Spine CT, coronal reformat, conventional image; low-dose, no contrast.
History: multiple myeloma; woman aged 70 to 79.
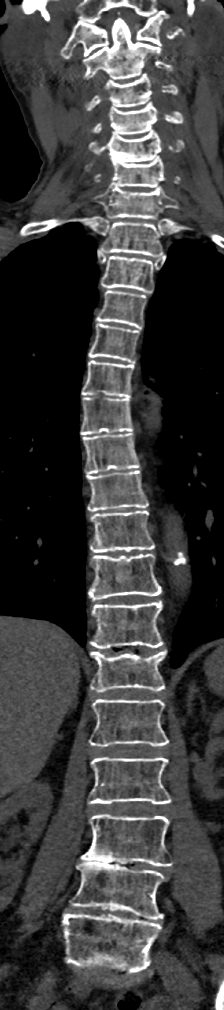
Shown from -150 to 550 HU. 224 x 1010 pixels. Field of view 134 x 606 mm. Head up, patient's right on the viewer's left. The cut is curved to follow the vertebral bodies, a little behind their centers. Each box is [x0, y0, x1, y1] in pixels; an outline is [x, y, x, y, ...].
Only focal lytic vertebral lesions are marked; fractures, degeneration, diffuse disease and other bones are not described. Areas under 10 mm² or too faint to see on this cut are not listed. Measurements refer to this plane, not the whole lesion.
Vertebrae in view: C1 to L5.
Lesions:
| Finding | Size | Location |
|---|---|---|
| focal osteolytic lesion | 9 mm | [134, 83, 145, 92] |
| focal osteolytic lesion | 8 mm | [142, 139, 153, 150] |
| focal osteolytic lesion | 6 mm | [144, 277, 149, 285] |
| focal osteolytic lesion | 15 mm | [95, 329, 105, 352] |
| focal osteolytic lesion | 8 mm | [93, 381, 104, 389] |
| focal osteolytic lesion | 12 mm | [120, 371, 125, 389] |
| focal osteolytic lesion | 8 mm | [94, 399, 100, 411] |
| focal osteolytic lesion | 6 mm | seen as 2 separate areas, of which the first was measured, [95, 457, 99, 465] and [102, 458, 106, 464] |
| focal osteolytic lesion | 6 mm | [128, 522, 133, 531] |
| focal osteolytic lesion | 10 mm | [132, 560, 141, 575] |
| focal osteolytic lesion | 6 mm | [127, 611, 134, 620] |
| focal osteolytic lesion | 5 mm | [92, 736, 99, 742] |
| focal osteolytic lesion | 5 mm | [132, 788, 139, 794] |
| focal osteolytic lesion | 6 mm | [164, 854, 170, 862] |
| focal osteolytic lesion | 8 mm | [96, 872, 106, 884] |
| focal osteolytic lesion | 8 mm | [84, 921, 92, 932] |